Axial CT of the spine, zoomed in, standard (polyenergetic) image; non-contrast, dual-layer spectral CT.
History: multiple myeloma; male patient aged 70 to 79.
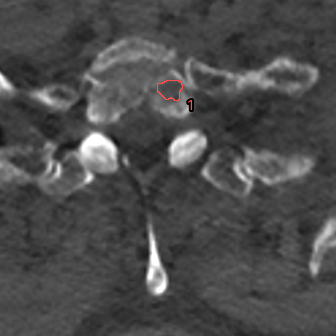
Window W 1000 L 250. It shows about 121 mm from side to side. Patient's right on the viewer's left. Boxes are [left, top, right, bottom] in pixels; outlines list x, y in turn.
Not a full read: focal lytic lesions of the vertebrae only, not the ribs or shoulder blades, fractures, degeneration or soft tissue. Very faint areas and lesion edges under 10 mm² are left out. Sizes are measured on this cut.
The slice lies in the cervical and thoracic spine.
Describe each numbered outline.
1. Focal lytic lesion, 9 x 7 mm, at [158, 81, 181, 99].